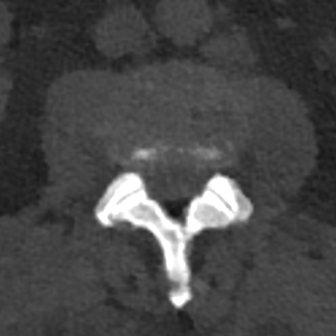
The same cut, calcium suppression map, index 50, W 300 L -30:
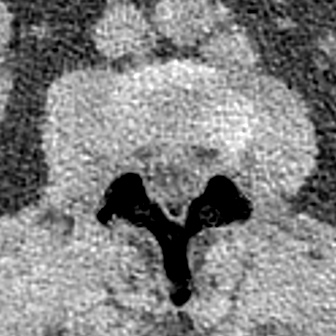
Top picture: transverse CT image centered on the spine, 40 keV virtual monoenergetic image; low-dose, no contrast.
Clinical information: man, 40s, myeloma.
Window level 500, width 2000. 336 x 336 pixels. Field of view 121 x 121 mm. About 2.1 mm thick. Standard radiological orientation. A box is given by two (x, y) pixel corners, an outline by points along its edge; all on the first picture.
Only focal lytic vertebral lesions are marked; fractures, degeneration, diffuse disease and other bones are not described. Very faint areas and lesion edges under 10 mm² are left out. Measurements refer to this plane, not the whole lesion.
The slice lies in the lumbar spine.
Spine lesions on this image:
No focal lytic lesion is marked on this image.